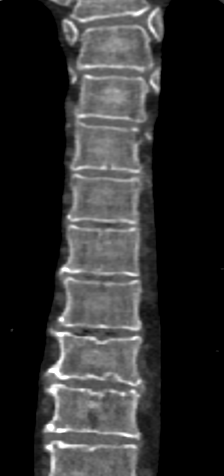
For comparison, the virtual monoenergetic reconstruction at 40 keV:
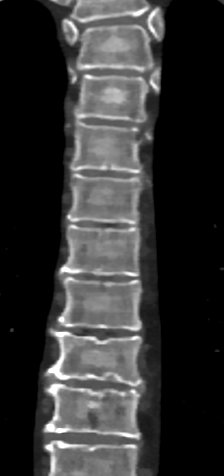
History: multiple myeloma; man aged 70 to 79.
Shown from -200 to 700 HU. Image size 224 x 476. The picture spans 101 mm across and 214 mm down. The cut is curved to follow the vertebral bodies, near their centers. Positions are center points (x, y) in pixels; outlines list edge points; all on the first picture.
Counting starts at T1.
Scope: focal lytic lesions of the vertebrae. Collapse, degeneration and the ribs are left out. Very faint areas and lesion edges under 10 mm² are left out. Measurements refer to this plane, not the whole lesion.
Top picture: coronal reconstruction of a spine CT, conventional image; low-dose technique without contrast.
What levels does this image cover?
Levels shown: T1 to T10.
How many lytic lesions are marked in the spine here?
One osteolytic lesion.
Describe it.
- Osteolytic lesion, 8 x 4 mm, at center (92, 420).